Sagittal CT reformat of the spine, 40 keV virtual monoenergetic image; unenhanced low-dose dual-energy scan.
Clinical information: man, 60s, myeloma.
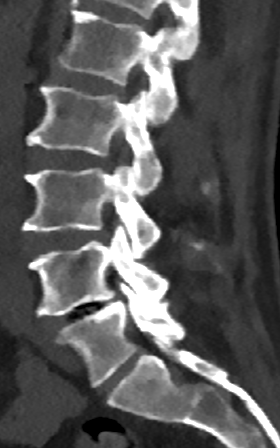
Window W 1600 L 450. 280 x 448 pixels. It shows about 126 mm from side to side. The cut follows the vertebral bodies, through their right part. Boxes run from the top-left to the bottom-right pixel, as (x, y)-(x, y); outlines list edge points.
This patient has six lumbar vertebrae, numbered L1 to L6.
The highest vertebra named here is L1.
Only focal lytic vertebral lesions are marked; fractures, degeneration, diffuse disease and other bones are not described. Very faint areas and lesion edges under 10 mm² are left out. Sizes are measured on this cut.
Levels shown: L1 to L6.
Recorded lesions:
Lytic lesion, 1.0 x 0.8 cm, at (55, 104)-(72, 125).
Lytic lesion, 1.3 x 0.6 cm, at (70, 252)-(87, 277).